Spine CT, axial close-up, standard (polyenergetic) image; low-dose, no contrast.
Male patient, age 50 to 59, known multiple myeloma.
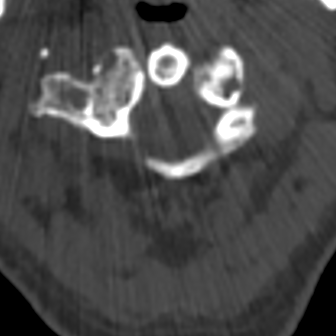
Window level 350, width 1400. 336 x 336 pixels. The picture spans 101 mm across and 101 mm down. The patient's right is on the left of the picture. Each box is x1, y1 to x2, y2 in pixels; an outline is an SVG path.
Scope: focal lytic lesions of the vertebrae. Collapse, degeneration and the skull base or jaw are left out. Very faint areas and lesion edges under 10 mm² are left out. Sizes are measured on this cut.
Levels in the slice: C1 and C2.
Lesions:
No lytic lesion is recorded on this cut.